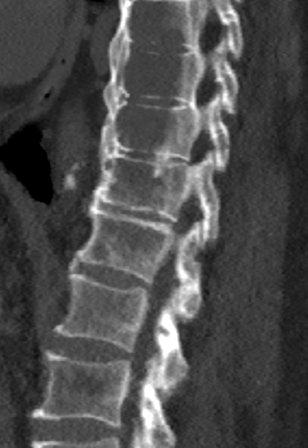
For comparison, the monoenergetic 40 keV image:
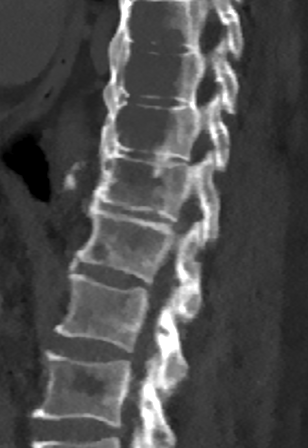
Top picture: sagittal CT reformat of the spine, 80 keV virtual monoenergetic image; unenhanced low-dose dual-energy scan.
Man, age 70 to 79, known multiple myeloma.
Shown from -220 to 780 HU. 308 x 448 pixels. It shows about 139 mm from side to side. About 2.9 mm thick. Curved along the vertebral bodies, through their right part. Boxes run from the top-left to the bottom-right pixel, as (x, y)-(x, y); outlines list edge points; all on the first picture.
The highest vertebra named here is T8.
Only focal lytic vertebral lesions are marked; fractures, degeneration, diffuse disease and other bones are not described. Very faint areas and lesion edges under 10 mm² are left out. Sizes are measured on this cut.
The image shows T8 to L3.
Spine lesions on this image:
- Focal lytic lesion, partly visible, outline (140, 0) (165, 2) (167, 10) (165, 18) (168, 26) (180, 31) (182, 42) (176, 45) (160, 45) (152, 41) (149, 45) (132, 46) (134, 40) (129, 19) (134, 2).
- Focal lytic lesion, 28 mm, outline (134, 51) (154, 55) (171, 53) (180, 58) (180, 71) (172, 83) (176, 88) (175, 95) (132, 95) (127, 91) (123, 72).
- Focal lytic lesion, 26 mm, outline (126, 105) (167, 111) (163, 141) (160, 144) (151, 149) (137, 149) (119, 141) (121, 134) (116, 129) (116, 118).
- Focal lytic lesion, 22 mm, at (114, 160)-(161, 187).
- Focal lytic lesion, 10 mm, at (92, 242)-(108, 262).
- Focal lytic lesion, 12 mm, at (125, 226)-(151, 249).
- Focal lytic lesion, 16 mm, at (72, 368)-(102, 396).